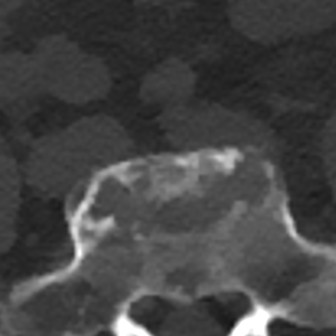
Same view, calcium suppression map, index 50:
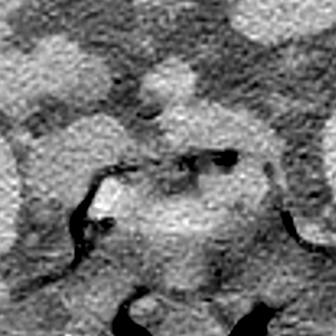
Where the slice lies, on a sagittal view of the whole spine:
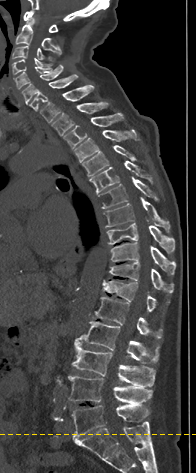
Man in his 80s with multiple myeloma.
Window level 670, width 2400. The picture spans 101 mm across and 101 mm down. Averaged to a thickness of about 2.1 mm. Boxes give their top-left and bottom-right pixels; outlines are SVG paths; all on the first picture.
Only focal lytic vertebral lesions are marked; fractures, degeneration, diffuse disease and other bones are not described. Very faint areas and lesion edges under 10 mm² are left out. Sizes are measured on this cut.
Top picture: transverse CT image centered on the spine, 40 keV virtual monoenergetic image; non-contrast, dual-layer spectral CT.
The slice passes through L5.
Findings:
No focal lytic lesion is marked on this image.